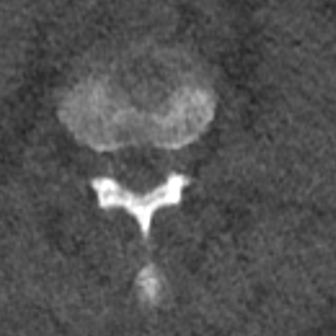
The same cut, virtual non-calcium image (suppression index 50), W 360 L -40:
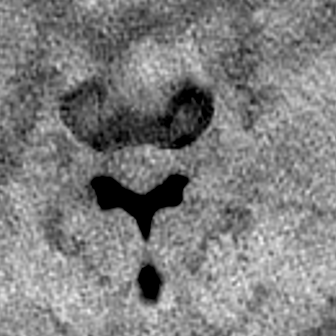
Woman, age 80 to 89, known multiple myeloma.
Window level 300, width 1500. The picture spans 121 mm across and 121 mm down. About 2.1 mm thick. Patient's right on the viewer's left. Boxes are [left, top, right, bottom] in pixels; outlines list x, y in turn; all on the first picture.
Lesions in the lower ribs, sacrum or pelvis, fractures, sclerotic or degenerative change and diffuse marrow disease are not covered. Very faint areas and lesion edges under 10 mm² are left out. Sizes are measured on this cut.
First image: transverse CT image centered on the spine, conventional image; unenhanced low-dose dual-energy scan.
The slice lies in the lumbar spine.
Vertebra: [59, 85, 213, 235].
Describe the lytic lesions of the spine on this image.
No focal lytic lesion is marked on this image.